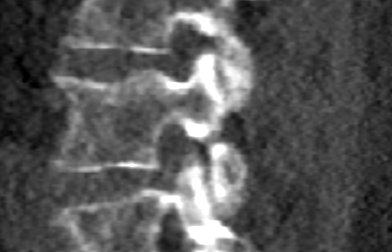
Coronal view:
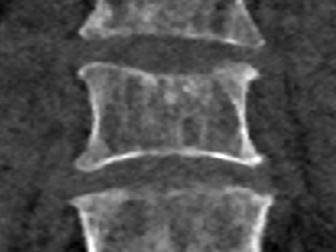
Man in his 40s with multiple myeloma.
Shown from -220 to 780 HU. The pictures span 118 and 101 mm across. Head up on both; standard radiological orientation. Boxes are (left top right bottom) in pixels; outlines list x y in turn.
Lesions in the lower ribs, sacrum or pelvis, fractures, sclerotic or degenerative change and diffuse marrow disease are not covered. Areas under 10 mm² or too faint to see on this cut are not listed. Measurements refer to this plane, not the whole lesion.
Spine CT, one level in sagittal and coronal reformats, conventional reconstruction; non-contrast, dual-layer spectral CT.
Lumbar spine.
Centered on L4. Also in view: L3 and L5.
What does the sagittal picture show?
Partly shown osteolytic lesion, outline (102 0 142 0 133 7 132 16 124 18 121 25 117 24 120 8 105 11 105 3).
18 by 13 mm osteolytic lesion, in 4 parts (size of the first), (107 96 165 143), (78 93 99 129), (98 146 135 161) and (174 98 200 103).
7 by 6 mm osteolytic lesion, at (78 212 96 235).
5 by 4 mm osteolytic lesion, at (133 203 149 219).
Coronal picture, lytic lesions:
- Partly shown osteolytic lesion, at (109 0 127 27).
- Partly shown osteolytic lesion, outline (219 0 231 2 219 13 223 20 222 27 215 33 210 21).
- 8 by 5 mm osteolytic lesion, at (183 119 199 145).
- 19 by 8 mm osteolytic lesion, at (210 84 238 147).
- 15 by 10 mm osteolytic lesion, at (109 200 146 240).
- Partly shown osteolytic lesion, at (171 226 190 251).